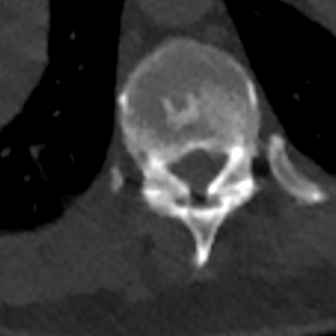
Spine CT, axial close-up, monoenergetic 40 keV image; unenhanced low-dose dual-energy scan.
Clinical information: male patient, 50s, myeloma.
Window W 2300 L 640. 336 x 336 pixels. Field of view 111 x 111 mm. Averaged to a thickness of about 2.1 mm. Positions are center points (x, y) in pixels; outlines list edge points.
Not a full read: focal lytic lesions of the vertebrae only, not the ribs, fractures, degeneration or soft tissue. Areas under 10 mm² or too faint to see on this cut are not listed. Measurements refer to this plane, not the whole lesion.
The slice lies in the thoracic spine.
Findings:
No lytic lesion was outlined on this cut.